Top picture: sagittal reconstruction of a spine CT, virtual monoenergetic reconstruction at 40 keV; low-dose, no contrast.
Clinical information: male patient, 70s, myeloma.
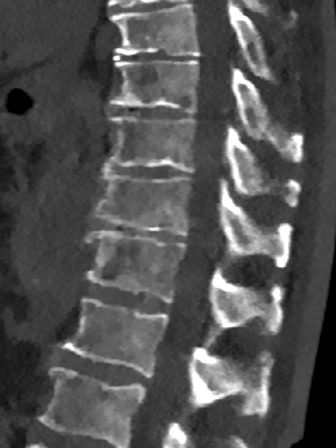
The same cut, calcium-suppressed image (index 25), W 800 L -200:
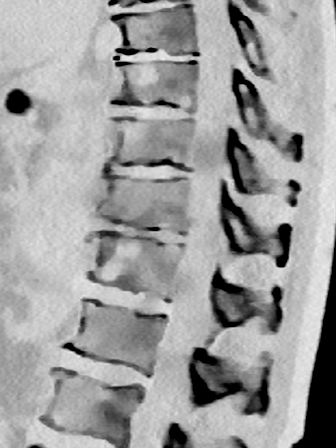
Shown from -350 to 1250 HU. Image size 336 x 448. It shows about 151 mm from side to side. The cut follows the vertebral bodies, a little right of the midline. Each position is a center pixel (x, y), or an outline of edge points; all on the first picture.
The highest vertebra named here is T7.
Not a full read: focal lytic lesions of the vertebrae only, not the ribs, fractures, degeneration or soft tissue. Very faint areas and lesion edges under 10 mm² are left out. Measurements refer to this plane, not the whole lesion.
The image shows T7 to L2.
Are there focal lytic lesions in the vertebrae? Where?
- 10 mm lytic lesion, at center (146, 77).
- 6 mm lytic lesion, at center (184, 102).
- 10 mm lytic lesion, at center (129, 136).
- 7 mm lytic lesion, at center (121, 191).
- 21 mm lytic lesion, outline (131, 243) (138, 247) (136, 258) (132, 259) (129, 256) (125, 256) (122, 259) (123, 261) (118, 265) (118, 274) (114, 279) (103, 278) (102, 276) (105, 272) (104, 268) (107, 263) (112, 263) (116, 260) (115, 252) (117, 247) (128, 247).